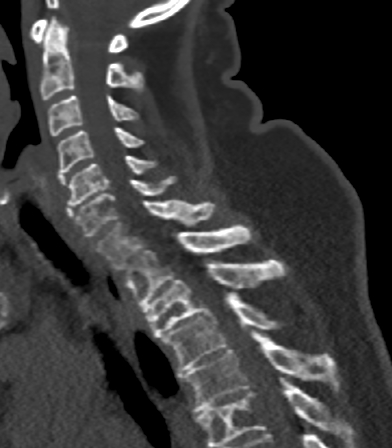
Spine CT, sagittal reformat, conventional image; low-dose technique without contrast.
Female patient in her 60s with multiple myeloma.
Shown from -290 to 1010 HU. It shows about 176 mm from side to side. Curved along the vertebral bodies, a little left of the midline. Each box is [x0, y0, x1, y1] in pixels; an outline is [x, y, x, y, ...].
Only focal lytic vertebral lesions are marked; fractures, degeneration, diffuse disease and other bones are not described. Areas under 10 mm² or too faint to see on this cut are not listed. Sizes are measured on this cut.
Levels shown: C1 to T6.
Spine lesions on this image:
- Osteolytic lesion, 7 x 4 mm, at [98, 199, 111, 213].
- Osteolytic lesion, 12 x 6 mm, at [133, 271, 147, 296].
- Osteolytic lesion, 14 x 5 mm, at [157, 305, 183, 327].
- Osteolytic lesion, 12 x 6 mm, at [182, 336, 196, 360].
- Osteolytic lesion, 16 x 10 mm, seen as 2 separate areas, of which the first was measured, [233, 399, 262, 425] and [213, 417, 225, 440].
- Osteolytic lesion, partly visible, at [254, 443, 277, 447].